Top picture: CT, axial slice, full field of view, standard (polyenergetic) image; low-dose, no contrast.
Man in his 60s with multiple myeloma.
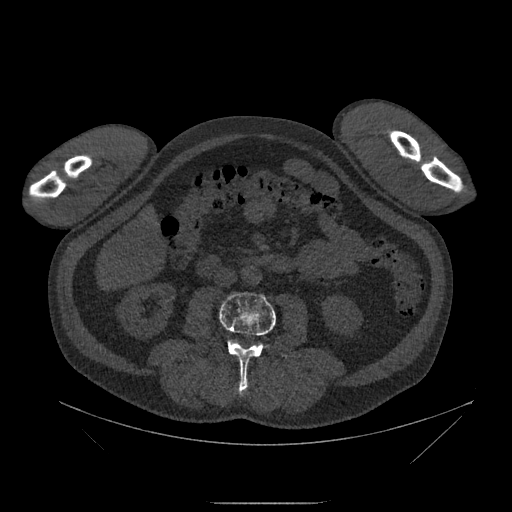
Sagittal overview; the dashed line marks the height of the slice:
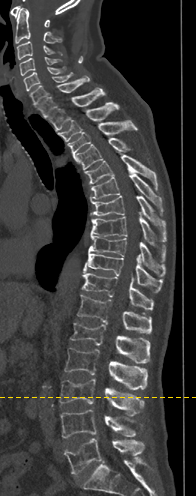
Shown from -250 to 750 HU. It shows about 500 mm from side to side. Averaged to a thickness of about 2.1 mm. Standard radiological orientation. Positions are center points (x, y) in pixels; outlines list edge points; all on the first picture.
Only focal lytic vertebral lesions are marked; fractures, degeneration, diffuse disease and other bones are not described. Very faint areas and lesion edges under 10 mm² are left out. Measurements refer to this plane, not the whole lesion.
This is L3.
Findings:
| Label | Size on this cut | Position |
|---|---|---|
| focal lytic lesion | 25 by 12 mm | seen as 4 separate areas, of which the first was measured, center (265, 316), center (233, 311), center (251, 301) and center (254, 325) |